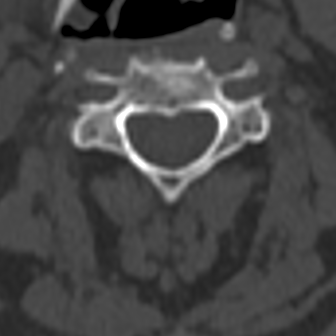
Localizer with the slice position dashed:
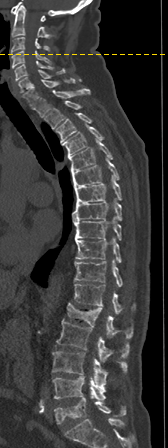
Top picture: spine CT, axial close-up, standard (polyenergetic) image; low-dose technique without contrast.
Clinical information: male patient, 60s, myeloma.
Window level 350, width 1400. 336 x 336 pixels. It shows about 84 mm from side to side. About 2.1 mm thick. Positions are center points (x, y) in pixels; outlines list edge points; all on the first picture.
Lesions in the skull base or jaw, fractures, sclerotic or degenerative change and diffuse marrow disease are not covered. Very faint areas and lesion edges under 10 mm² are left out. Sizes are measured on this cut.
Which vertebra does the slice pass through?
Level: C4.
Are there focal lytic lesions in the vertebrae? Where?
No focal lytic lesion is marked on this image.